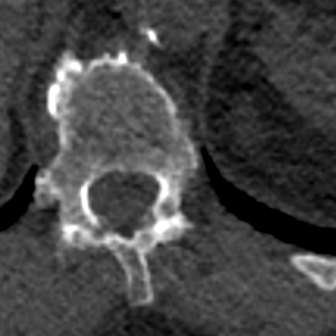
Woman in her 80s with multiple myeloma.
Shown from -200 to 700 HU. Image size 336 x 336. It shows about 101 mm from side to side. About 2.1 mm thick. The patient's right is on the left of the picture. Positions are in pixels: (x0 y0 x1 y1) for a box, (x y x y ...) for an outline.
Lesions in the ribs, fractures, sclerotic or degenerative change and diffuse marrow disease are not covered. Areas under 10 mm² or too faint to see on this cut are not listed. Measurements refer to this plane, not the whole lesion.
Axial CT of the spine, zoomed in, conventional image; low-dose, no contrast.
Region: thoracic spine.
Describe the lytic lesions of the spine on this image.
No focal lytic lesion is marked on this image.